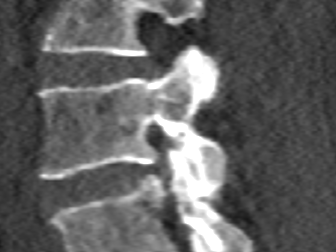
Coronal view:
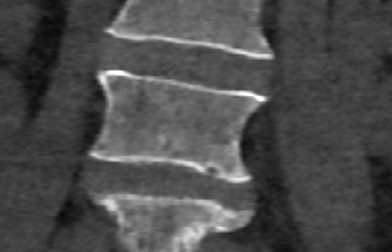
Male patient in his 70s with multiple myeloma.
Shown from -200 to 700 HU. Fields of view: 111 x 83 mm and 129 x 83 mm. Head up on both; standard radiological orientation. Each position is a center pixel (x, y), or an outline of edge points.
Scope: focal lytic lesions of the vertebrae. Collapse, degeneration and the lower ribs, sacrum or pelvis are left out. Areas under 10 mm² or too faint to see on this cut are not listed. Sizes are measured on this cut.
Spine CT, one level in sagittal and coronal reformats, conventional reconstruction; unenhanced low-dose dual-energy scan.
The pictures show the lumbar spine.
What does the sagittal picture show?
[{"label": "lytic lesion", "size": "partly shown", "location": "center (99, 11)"},
{"label": "lytic lesion", "size": "17 mm", "location": "in 2 parts (size of the first), outline (61, 95) (68, 100) (67, 105) (71, 109) (71, 116) (80, 122) (83, 132) (80, 142) (65, 138) (63, 116) (52, 122) (53, 108) (57, 105) (57, 99) and center (103, 104)"}]
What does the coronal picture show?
[{"label": "lytic lesion", "size": "15 mm", "location": "outline (141, 85) (149, 96) (149, 108) (141, 111) (141, 125) (135, 128) (130, 125) (130, 121) (124, 116) (121, 108) (133, 102) (136, 86)"}]